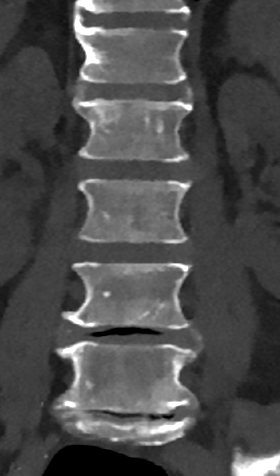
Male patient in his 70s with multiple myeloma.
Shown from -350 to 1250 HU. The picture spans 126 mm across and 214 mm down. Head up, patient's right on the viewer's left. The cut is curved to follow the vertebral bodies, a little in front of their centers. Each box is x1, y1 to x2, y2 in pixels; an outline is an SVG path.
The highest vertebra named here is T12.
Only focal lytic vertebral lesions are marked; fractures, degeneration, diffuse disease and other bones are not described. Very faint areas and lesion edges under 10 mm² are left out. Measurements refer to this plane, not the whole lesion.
Coronal CT reformat of the spine, monoenergetic 40 keV image; unenhanced low-dose dual-energy scan.
Levels shown: T12 to L5.
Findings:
No lytic lesion is recorded on this cut.